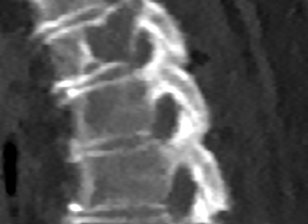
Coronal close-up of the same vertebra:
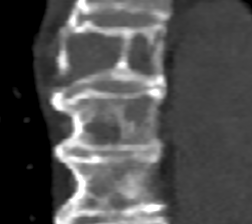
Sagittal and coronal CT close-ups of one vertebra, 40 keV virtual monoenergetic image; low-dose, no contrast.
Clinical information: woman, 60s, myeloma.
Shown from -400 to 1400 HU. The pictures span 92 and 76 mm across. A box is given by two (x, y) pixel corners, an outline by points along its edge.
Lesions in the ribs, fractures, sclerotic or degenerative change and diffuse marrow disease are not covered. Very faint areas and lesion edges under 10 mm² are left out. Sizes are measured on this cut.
The pictures show the thoracic spine.
Centered on T6. Neighbors in view: T4, T5, T7 and T8.
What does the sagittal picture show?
Lytic lesion, 16 by 13 mm, at (87, 15)-(129, 62). Lytic lesion, 11 by 7 mm, at (84, 94)-(109, 131).
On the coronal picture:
28 by 14 mm lytic lesion, at (66, 33)-(153, 80). 11 by 8 mm lytic lesion, at (85, 116)-(120, 144). 10 by 7 mm lytic lesion, at (124, 97)-(149, 129).
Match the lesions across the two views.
The lesion at (87, 15)-(129, 62) (sagittal) is the one at (66, 33)-(153, 80) (coronal): 13 mm front to back, 26 mm side to side, 14 mm tall.
The lesion at (84, 94)-(109, 131) (sagittal) is the one at (124, 97)-(149, 129) (coronal): 8 mm front to back, 8 mm side to side, 11 mm tall.